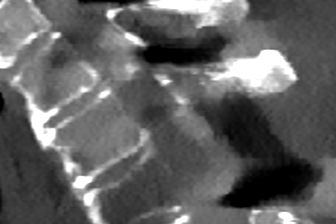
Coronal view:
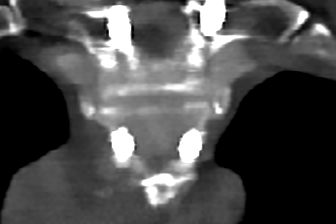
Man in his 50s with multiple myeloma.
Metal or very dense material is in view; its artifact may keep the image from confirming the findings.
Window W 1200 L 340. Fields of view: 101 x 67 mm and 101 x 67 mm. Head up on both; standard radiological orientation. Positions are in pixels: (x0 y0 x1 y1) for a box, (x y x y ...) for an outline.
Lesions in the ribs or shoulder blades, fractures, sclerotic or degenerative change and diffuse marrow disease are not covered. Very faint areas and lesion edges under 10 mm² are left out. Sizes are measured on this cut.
Spine CT, one level in sagittal and coronal reformats, monoenergetic 40 keV image; non-contrast, dual-layer spectral CT.
Cervical and thoracic spine.
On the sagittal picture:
7 by 5 mm focal lytic lesion, at (72 152 94 172).
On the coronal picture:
- 8 by 6 mm focal lytic lesion, outline (169 151 171 158 165 171 154 172 148 165 148 159 154 153 159 155).
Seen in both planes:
Sagittal (72 152 94 172) matches coronal (148 151 171 173).